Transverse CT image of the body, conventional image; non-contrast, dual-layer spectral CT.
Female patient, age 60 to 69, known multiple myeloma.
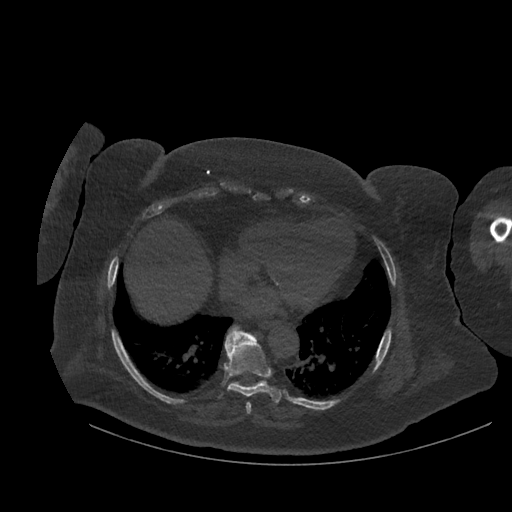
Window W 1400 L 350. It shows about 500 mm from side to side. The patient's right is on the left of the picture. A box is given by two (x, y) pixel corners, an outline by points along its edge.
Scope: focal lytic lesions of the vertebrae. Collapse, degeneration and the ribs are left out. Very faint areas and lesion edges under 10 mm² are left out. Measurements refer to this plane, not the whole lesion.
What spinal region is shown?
Region: thoracic spine.
The slice cuts parts of T7, T8 and T9.
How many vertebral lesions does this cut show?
No lytic lesion was outlined on this cut.